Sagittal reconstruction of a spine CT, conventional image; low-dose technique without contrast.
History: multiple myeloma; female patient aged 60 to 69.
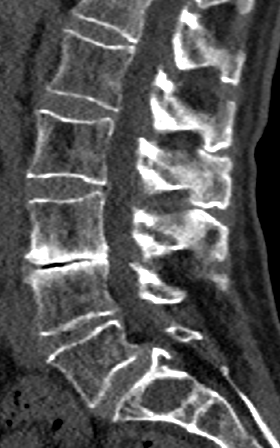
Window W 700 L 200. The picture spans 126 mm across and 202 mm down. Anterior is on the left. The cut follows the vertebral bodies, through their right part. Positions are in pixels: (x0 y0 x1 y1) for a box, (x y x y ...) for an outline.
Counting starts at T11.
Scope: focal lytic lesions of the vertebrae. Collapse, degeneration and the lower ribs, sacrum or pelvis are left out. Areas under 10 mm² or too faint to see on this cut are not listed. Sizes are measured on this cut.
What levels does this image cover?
The image shows T11 to L5.
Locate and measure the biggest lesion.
19 mm osteolytic lesion, at (50 122 74 162); attenuation near -40 HU.
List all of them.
- 9 mm osteolytic lesion, at (80 69 98 84).
- 19 mm osteolytic lesion, at (50 122 74 162); attenuation near -40 HU.
- 5 mm osteolytic lesion, at (90 129 95 139).
- 13 mm osteolytic lesion, at (59 203 76 229); attenuation near 0 HU.
- 7 mm osteolytic lesion, at (205 230 217 244).
- 7 mm osteolytic lesion, at (74 303 86 314).
- 6 mm osteolytic lesion, at (65 350 78 357).